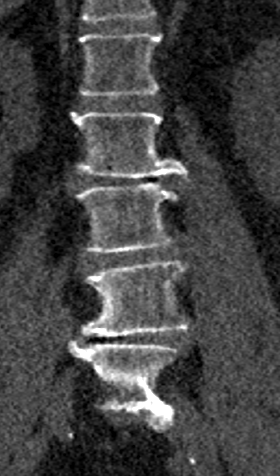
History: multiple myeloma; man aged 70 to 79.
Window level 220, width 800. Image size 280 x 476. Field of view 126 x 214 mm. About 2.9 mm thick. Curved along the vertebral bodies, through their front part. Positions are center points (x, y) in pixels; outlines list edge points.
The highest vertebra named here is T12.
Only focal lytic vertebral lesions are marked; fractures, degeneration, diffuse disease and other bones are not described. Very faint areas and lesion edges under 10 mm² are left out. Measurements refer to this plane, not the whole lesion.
Spine CT, coronal reformat, conventional image; low-dose, no contrast.
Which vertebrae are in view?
The image shows T12 to L5.
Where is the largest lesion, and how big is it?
No lytic lesion is recorded on this cut.